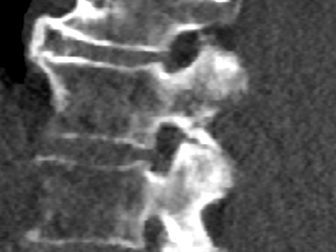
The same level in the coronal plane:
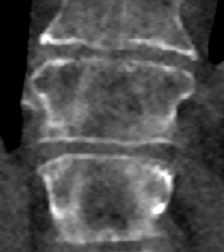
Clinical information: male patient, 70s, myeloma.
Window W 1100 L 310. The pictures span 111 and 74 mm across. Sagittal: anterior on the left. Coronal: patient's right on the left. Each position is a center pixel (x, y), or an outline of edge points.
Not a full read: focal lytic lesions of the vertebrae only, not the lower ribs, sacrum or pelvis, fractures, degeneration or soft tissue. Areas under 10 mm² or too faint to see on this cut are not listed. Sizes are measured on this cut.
Two enlarged CT reformats of a vertebra, sagittal then coronal, conventional reconstruction; low-dose technique without contrast.
Thoracic and lumbar spine.
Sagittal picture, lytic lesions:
6 mm focal osteolytic lesion, at center (86, 124).
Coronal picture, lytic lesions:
8 mm focal osteolytic lesion, at center (70, 74).